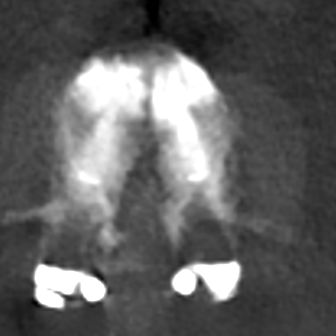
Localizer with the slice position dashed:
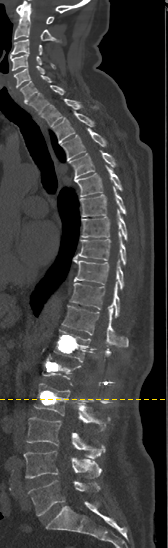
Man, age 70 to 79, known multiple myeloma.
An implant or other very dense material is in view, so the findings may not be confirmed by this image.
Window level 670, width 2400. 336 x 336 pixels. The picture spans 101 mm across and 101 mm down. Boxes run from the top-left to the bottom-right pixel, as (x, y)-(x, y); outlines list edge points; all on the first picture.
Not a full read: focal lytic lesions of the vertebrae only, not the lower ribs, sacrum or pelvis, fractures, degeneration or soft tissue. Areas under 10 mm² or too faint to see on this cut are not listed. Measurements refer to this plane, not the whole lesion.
First image: spine CT, axial close-up, standard (polyenergetic) image; unenhanced low-dose dual-energy scan.
The slice passes through L2.
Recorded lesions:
No focal lytic lesion is marked on this image.